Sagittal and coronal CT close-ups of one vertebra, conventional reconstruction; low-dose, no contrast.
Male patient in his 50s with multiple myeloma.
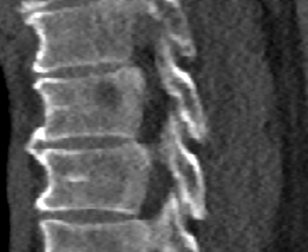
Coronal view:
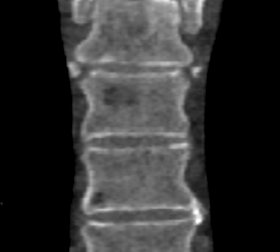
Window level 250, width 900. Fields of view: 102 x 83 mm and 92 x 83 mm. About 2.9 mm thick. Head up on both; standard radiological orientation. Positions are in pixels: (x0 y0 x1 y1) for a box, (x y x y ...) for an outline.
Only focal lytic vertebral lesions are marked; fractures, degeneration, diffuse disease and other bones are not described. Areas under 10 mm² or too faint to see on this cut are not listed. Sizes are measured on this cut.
Region: thoracic spine.
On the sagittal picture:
10 by 7 mm focal osteolytic lesion, at (96 82 118 107).
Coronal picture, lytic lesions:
Focal osteolytic lesion, 13 by 8 mm, at (104 82 138 107).
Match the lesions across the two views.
The lesion at (96 82 118 107) (sagittal) is the one at (104 82 138 107) (coronal): 7 mm front to back, 11 mm side to side, 8 mm tall.